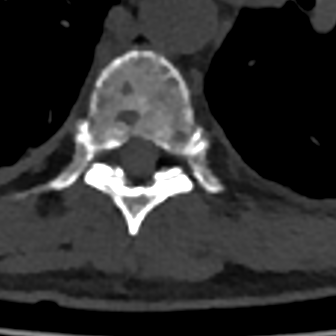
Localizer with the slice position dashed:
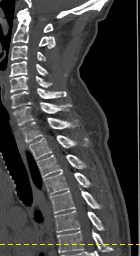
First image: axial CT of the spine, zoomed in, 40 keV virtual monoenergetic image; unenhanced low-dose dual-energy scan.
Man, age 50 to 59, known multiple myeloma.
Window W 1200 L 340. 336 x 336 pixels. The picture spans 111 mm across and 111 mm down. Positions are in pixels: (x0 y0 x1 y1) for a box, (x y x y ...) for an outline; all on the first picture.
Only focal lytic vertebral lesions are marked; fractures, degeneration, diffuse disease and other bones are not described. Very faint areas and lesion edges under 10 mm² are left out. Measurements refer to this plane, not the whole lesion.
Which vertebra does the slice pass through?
Levels in the slice: T7 and T8.
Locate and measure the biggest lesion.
9 by 5 mm lytic lesion, at (114 110 140 124).
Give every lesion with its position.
- 6 by 4 mm lytic lesion, in 2 parts (size of the first), (97 95 113 109) and (121 81 131 94).
- 9 by 5 mm lytic lesion, at (114 110 140 124).